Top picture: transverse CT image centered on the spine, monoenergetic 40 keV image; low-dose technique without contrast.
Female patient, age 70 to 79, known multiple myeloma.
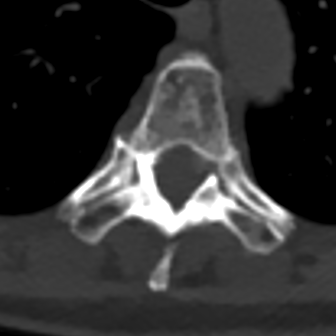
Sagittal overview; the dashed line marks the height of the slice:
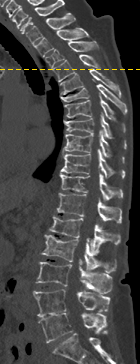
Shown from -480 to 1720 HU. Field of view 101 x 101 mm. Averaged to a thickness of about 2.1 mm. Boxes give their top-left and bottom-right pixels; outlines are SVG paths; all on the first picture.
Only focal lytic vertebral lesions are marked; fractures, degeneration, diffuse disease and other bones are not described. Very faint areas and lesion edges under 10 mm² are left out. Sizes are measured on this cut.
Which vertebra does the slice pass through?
The slice cuts parts of T4 and T5.
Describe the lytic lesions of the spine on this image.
Lytic lesion, 17 x 13 mm, outline M177 69L181 71L176 80L178 82L185 78L186 71L190 69L207 74L216 101L206 114L202 112L199 95L193 85L185 87L174 110L164 104L176 90V87L167 81L166 75Z.